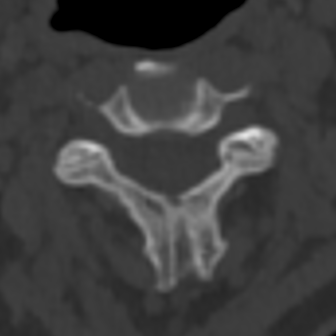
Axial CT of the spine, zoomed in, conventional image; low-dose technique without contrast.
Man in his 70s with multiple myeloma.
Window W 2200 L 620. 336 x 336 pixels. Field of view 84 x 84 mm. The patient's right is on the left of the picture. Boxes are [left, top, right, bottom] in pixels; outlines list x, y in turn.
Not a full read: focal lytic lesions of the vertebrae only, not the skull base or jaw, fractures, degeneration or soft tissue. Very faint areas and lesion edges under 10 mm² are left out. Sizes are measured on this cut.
Levels in the slice: C2 and C3.
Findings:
No focal lytic lesion is marked on this image.